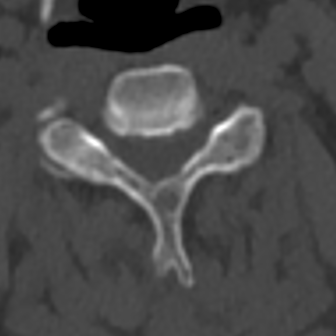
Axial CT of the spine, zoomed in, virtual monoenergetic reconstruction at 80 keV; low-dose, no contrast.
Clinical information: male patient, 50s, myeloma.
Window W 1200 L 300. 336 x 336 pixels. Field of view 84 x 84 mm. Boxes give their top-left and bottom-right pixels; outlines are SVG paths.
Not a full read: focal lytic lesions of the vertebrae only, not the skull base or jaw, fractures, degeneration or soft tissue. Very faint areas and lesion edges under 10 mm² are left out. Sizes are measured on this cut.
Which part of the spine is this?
Region: cervical spine.
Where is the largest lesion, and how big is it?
No lytic lesion is recorded on this cut.